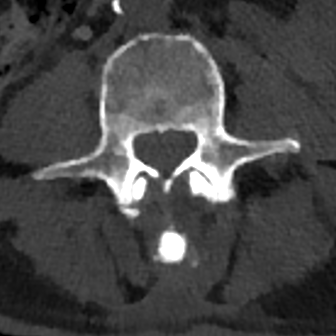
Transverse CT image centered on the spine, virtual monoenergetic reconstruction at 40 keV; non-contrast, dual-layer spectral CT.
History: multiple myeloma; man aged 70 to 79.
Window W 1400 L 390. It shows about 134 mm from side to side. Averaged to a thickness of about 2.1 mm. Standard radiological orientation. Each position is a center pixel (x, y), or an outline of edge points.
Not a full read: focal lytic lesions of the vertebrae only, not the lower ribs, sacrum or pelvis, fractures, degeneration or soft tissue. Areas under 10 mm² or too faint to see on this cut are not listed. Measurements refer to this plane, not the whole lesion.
Region: lumbar spine.
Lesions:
No focal lytic lesion is marked on this image.